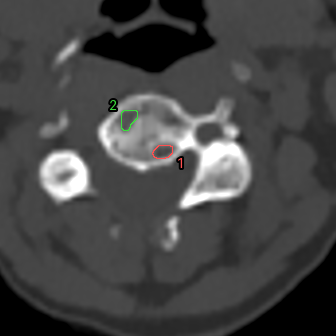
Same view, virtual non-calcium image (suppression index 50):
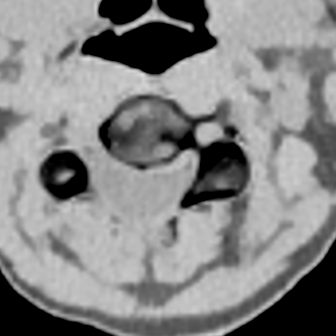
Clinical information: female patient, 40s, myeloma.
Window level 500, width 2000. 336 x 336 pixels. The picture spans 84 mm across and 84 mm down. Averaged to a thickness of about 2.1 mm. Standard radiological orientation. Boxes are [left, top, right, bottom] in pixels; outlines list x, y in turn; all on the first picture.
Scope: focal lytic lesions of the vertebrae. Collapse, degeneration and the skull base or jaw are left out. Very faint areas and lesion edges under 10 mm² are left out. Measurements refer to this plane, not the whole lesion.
First image: axial CT of the spine, zoomed in, virtual monoenergetic reconstruction at 40 keV; low-dose, no contrast.
The slice lies in the cervical spine.
The vertebra's cross-section is at [40, 95, 250, 250].
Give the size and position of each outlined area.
1. 5 by 3 mm focal osteolytic lesion, at [153, 146, 171, 157].
2. 5 by 4 mm focal osteolytic lesion, at [122, 111, 136, 129].